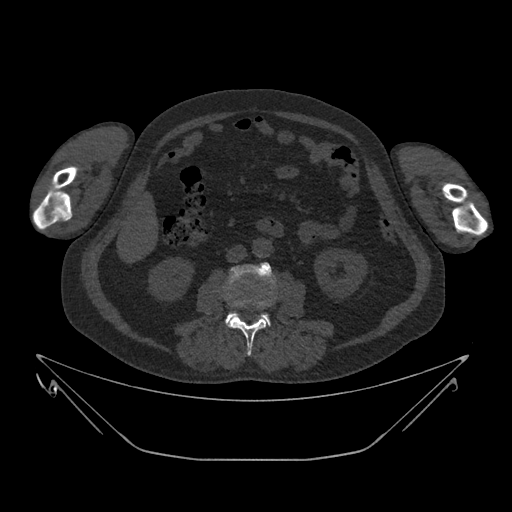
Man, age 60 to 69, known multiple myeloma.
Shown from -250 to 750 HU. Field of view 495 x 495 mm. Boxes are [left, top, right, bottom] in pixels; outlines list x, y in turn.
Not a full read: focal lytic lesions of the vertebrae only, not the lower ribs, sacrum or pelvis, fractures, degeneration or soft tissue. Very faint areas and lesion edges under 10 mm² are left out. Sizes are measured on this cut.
Transverse CT image of the body, conventional reconstruction; low-dose technique without contrast.
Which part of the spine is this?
Region: lumbar spine.
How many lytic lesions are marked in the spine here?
No focal lytic lesion is marked on this image.